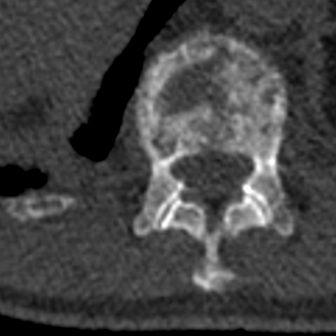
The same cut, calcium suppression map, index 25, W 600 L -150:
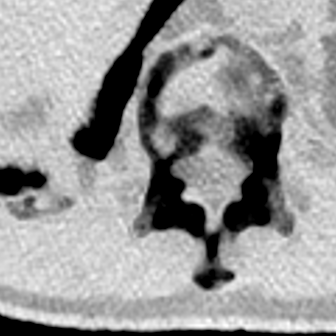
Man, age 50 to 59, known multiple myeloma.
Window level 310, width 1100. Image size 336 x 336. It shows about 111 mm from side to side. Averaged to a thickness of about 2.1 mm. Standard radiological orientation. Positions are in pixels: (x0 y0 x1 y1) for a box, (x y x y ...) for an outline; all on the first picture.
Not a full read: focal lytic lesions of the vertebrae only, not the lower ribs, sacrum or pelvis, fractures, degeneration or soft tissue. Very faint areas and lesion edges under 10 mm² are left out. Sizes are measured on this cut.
Top picture: axial CT of the spine, zoomed in, conventional image; unenhanced low-dose dual-energy scan.
The slice lies in the thoracic and lumbar spine.
The vertebra's cross-section is at (133 32 295 234).
Recorded lesions:
[{"label": "osteolytic lesion", "size": "9 mm", "location": "(151 133 177 155)"},
{"label": "osteolytic lesion", "size": "6 mm", "location": "(262 90 274 102)"}]